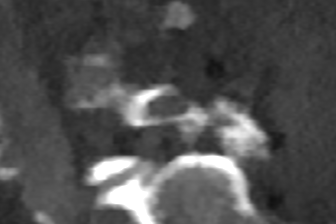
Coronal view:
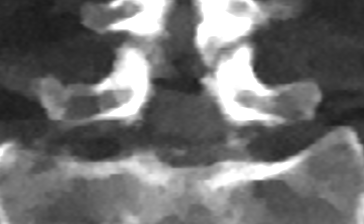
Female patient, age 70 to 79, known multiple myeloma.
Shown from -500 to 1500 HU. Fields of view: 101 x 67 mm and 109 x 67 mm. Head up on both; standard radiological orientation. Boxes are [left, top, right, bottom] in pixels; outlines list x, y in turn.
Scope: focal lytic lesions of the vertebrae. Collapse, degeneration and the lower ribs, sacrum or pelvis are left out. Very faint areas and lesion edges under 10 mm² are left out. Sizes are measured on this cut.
Two enlarged CT reformats of a vertebra, sagittal then coronal, 40 keV virtual monoenergetic image; low-dose technique without contrast.
Region: lumbar spine.
The pictures are centered on L5. Also in view: L4.
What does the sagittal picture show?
12 x 6 mm lytic lesion, at [149, 96, 187, 115].
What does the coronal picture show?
Lytic lesion, 8 x 6 mm, at [71, 97, 96, 115].
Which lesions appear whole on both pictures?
The lesion at [149, 96, 187, 115] (sagittal) is the one at [71, 97, 96, 115] (coronal): 12 mm front to back, 8 mm side to side, 6 mm tall.